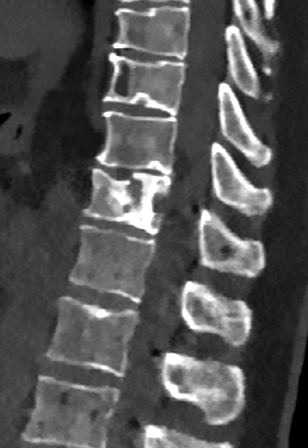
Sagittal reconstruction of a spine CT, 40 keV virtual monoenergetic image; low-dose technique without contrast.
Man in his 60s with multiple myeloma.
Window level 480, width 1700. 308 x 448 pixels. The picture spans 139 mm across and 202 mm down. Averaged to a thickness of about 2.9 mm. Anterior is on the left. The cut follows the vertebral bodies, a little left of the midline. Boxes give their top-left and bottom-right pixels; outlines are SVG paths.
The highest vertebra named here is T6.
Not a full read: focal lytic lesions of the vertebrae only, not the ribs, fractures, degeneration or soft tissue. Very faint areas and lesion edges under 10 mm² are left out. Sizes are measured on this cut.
Levels shown: T6 to L2.
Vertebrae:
T6: x1=264 y1=0 x2=274 y2=16; T7: x1=121 y1=0 x2=274 y2=58; T8: x1=114 y1=7 x2=259 y2=95; T9: x1=103 y1=54 x2=269 y2=165; T10: x1=97 y1=112 x2=269 y2=214; T11: x1=84 y1=169 x2=263 y2=276; T12: x1=69 y1=225 x2=250 y2=345; L1: x1=47 y1=297 x2=243 y2=422; L2: x1=23 y1=376 x2=232 y2=447
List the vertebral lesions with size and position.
15 mm lytic lesion, at x1=114 y1=63 x2=128 y2=95.
11 mm lytic lesion, at x1=127 y1=181 x2=141 y2=205.
4 mm lytic lesion, at x1=154 y1=204 x2=162 y2=210.